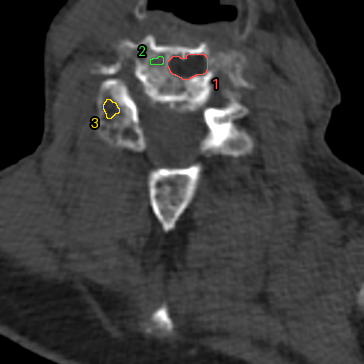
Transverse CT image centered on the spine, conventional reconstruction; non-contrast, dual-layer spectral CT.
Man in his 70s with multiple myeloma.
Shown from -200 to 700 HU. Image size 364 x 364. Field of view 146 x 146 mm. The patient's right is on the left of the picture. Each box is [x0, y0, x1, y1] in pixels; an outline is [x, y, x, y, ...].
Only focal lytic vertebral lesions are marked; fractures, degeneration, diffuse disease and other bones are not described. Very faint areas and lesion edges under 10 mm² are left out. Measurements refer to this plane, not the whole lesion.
Cervical and thoracic spine.
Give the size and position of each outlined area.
1. Focal lytic lesion, 16 x 9 mm, at [168, 55, 206, 78]; about -40 HU inside.
2. Focal lytic lesion, 5 x 3 mm, at [151, 57, 162, 63].
3. Focal lytic lesion, 7 x 5 mm, at [104, 100, 118, 117].